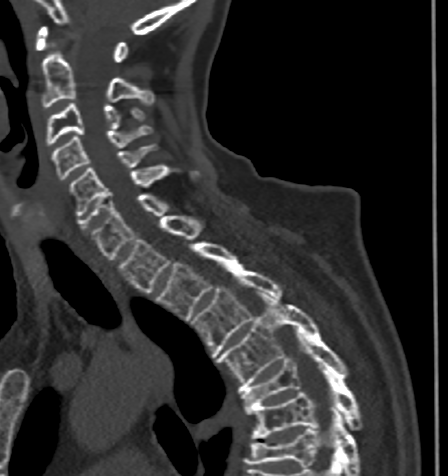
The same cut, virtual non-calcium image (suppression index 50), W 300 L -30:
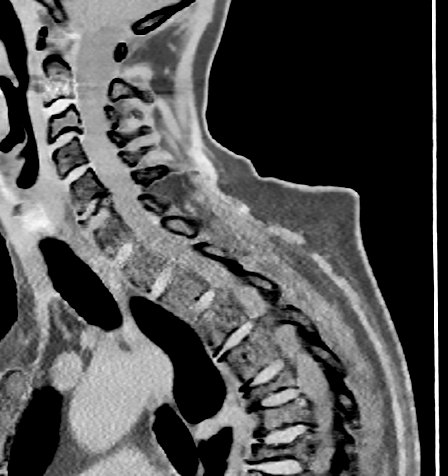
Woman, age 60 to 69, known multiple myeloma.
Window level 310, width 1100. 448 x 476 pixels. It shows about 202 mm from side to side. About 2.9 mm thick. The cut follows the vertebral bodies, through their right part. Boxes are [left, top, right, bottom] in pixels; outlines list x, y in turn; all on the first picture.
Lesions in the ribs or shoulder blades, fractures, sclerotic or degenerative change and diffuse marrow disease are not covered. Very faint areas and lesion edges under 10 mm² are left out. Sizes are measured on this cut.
First image: sagittal reconstruction of a spine CT, standard (polyenergetic) image; low-dose, no contrast.
Levels shown: C1 to T8.
Levels:
C1: [35, 27, 127, 61]
C2: [41, 54, 154, 107]
C3: [45, 103, 144, 143]
C4: [52, 125, 151, 179]
C5: [69, 144, 155, 216]
C6: [78, 165, 168, 228]
C7: [93, 194, 168, 259]
T1: [119, 215, 200, 291]
T2: [156, 242, 238, 320]
T3: [192, 264, 281, 356]
T4: [217, 293, 318, 389]
T5: [242, 329, 347, 409]
T6: [247, 370, 361, 438]
T7: [245, 410, 361, 475]
T8: [246, 460, 342, 475]
Findings:
| Finding | Size | Location |
|---|---|---|
| focal osteolytic lesion | 12 by 5 mm | [50, 68, 66, 89] |
| focal osteolytic lesion | 13 by 6 mm | [54, 112, 77, 132] |
| focal osteolytic lesion | 7 by 3 mm | [102, 224, 109, 238] |
| focal osteolytic lesion | 9 by 5 mm | [180, 281, 198, 295] |
| focal osteolytic lesion | 8 by 5 mm | in 2 parts (size of the first), [212, 327, 222, 343] and [206, 313, 214, 322] |
| focal osteolytic lesion | 5 by 3 mm | [247, 352, 255, 361] |
| focal osteolytic lesion | 7 by 5 mm | [280, 371, 290, 384] |
| focal osteolytic lesion | 12 by 8 mm | [267, 410, 292, 428] |